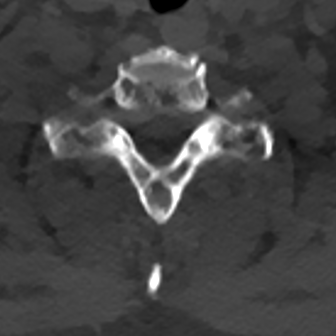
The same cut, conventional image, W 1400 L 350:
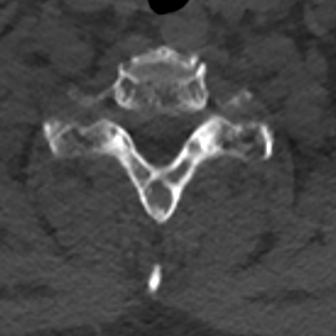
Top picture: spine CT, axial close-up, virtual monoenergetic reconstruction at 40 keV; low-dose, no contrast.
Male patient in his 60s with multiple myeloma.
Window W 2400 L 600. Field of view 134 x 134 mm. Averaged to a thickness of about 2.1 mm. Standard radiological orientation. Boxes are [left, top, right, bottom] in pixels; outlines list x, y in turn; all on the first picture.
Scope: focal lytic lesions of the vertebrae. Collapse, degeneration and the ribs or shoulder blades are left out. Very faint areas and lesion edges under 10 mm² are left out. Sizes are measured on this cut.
The slice lies in the cervical and thoracic spine.
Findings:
12 x 5 mm osteolytic lesion, at [121, 80, 146, 101].
8 x 5 mm osteolytic lesion, at [158, 92, 175, 103].